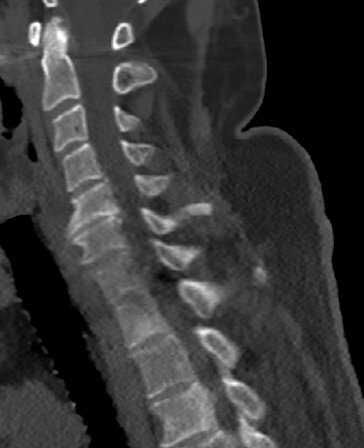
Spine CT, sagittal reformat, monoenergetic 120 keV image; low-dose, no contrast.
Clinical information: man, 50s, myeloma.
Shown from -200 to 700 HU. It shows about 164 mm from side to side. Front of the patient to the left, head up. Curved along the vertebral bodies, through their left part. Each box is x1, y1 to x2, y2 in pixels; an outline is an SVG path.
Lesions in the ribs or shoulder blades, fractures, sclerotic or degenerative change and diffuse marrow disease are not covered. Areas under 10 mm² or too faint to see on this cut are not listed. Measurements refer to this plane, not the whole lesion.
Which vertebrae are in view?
Vertebrae in view: C1 to T4.
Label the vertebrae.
C1: x1=29 y1=22 x2=134 y2=48; C2: x1=42 y1=17 x2=156 y2=109; C3: x1=53 y1=103 x2=140 y2=151; C4: x1=61 y1=141 x2=154 y2=191; C5: x1=68 y1=175 x2=169 y2=237; C6: x1=72 y1=202 x2=212 y2=262; C7: x1=94 y1=240 x2=197 y2=302; T1: x1=116 y1=268 x2=267 y2=347; T2: x1=131 y1=327 x2=238 y2=396; T3: x1=150 y1=370 x2=264 y2=446; T4: x1=184 y1=417 x2=276 y2=447
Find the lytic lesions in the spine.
Lytic lesion, 8 x 5 mm, at x1=131 y1=295 x2=146 y2=306.